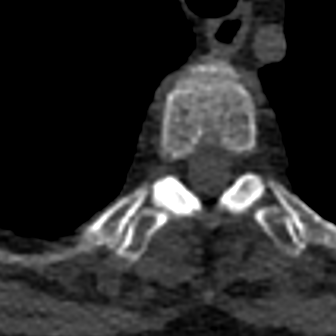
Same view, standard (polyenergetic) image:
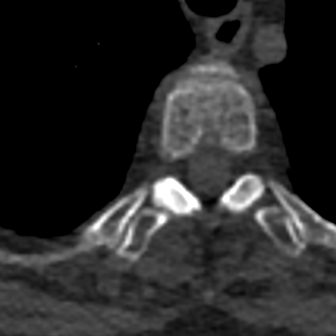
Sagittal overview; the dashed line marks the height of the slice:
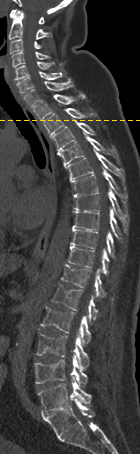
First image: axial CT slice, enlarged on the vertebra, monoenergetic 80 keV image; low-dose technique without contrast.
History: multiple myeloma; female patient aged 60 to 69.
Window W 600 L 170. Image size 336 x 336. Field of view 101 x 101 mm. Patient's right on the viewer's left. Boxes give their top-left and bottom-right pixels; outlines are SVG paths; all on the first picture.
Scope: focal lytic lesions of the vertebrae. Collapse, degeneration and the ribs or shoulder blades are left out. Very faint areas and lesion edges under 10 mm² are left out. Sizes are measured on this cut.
Levels in the slice: T2 and T3.
Lesions:
No lytic lesion is recorded on this cut.